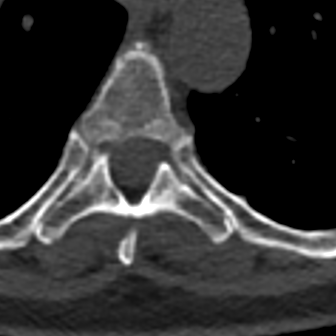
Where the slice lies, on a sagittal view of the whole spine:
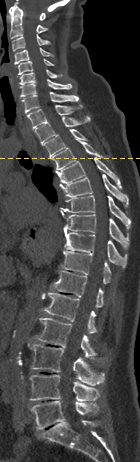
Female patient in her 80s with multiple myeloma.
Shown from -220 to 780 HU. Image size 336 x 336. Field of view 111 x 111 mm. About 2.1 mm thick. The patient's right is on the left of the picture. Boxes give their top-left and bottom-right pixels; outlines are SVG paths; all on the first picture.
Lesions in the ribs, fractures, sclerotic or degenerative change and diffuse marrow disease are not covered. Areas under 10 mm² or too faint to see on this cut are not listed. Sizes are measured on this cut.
First image: spine CT, axial close-up, conventional image; low-dose, no contrast.
Levels in the slice: T5 and T6.
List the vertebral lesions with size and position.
No lytic lesion is recorded on this cut.